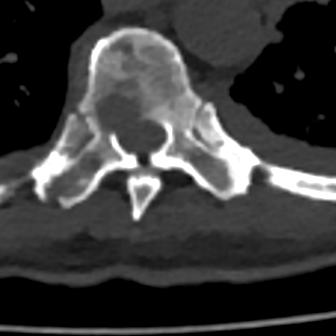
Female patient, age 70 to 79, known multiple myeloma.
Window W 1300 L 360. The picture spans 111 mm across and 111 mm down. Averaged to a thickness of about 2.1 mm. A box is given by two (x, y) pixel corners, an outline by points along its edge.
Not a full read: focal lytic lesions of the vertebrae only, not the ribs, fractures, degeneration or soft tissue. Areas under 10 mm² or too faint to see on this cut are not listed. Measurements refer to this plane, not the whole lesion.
Transverse CT image centered on the spine, monoenergetic 40 keV image; non-contrast, dual-layer spectral CT.
Thoracic spine.
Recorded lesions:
Focal lytic lesion, 18 mm, outline (124, 80) (127, 80) (128, 84) (122, 93) (128, 99) (135, 98) (140, 113) (131, 119) (120, 119) (110, 131) (105, 131) (98, 121) (95, 103) (113, 93) (116, 82). Focal lytic lesion, 8 mm, at (110, 40)-(132, 54).
Total: two focal lytic lesions. The largest measures 18 mm.